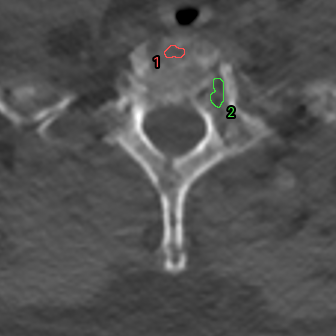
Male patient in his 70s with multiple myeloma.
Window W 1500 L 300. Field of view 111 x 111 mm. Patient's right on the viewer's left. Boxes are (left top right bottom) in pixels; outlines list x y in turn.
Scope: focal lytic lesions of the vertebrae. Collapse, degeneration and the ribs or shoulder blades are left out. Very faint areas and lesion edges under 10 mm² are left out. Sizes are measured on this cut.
Transverse CT image centered on the spine, conventional reconstruction; unenhanced low-dose dual-energy scan.
The slice lies in the cervical and thoracic spine.
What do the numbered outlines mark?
1. 6 by 3 mm lytic lesion, at (165 46 183 56).
2. Lytic lesion, 9 by 4 mm, at (211 79 222 106).